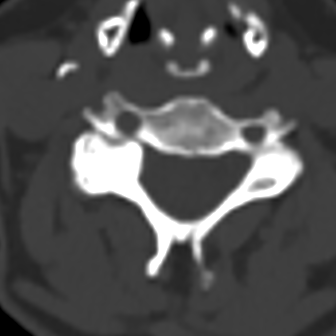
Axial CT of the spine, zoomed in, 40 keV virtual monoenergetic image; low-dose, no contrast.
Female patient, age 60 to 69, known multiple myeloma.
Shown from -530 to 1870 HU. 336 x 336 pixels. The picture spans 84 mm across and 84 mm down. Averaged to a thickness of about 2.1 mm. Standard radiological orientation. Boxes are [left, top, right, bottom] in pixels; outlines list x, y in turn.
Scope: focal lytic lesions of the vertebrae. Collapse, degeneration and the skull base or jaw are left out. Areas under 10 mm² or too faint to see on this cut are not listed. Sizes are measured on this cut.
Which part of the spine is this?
Region: cervical spine.
This is C4.
The vertebra's cross-section is at [72, 92, 301, 282].
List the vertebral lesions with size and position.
No lytic lesion is recorded on this cut.